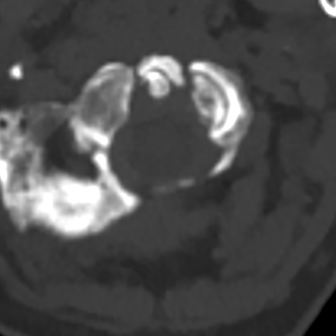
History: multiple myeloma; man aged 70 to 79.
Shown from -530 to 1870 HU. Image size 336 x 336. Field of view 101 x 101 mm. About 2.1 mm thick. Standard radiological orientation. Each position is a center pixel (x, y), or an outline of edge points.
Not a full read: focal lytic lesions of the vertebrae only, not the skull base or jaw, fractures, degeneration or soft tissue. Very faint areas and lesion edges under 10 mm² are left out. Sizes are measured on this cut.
Transverse CT image centered on the spine, virtual monoenergetic reconstruction at 40 keV; low-dose, no contrast.
Levels in the slice: C1 and C2.
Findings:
No lytic lesion was outlined on this cut.